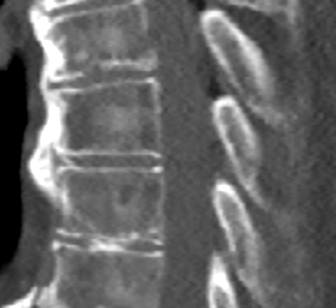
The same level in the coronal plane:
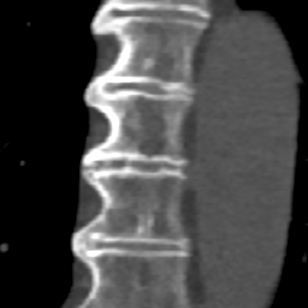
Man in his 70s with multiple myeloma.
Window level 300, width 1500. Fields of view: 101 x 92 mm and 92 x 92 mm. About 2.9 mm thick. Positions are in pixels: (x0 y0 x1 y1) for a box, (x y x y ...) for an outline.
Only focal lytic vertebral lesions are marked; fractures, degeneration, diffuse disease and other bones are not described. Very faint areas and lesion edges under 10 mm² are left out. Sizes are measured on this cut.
Spine CT, one level in sagittal and coronal reformats, conventional image; unenhanced low-dose dual-energy scan.
The pictures show the thoracic spine.
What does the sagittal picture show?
9 x 5 mm focal osteolytic lesion, at (126 37 153 58).
17 x 8 mm focal osteolytic lesion, at (66 95 94 150); about 30 HU inside.
6 x 4 mm focal osteolytic lesion, at (138 86 150 106).
8 x 4 mm focal osteolytic lesion, at (140 123 153 148).
6 x 4 mm focal osteolytic lesion, at (118 185 132 203).
5 x 4 mm focal osteolytic lesion, at (144 185 156 199).
8 x 6 mm focal osteolytic lesion, at (74 257 95 280).
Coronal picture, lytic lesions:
8 x 6 mm focal osteolytic lesion, at (154 53 173 79).
18 x 9 mm focal osteolytic lesion, at (135 99 166 156); about 40 HU inside.
6 x 3 mm focal osteolytic lesion, at (119 215 137 224).
6 x 5 mm focal osteolytic lesion, at (122 179 140 195).
6 x 4 mm focal osteolytic lesion, at (154 214 166 234).
9 x 5 mm focal osteolytic lesion, at (158 179 173 207).
14 x 11 mm focal osteolytic lesion, at (106 257 153 292); about 30 HU inside.
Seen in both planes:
Sagittal (66 95 94 150) matches coronal (135 99 166 156); AP 8 mm, transverse 9 mm, craniocaudal 17 mm.
The lesion at (74 257 95 280) (sagittal) is the one at (106 257 153 292) (coronal): 6 mm front to back, 14 mm side to side, 11 mm tall.